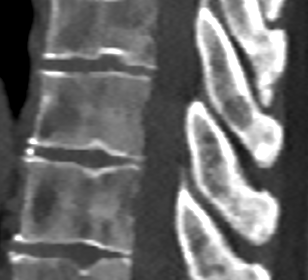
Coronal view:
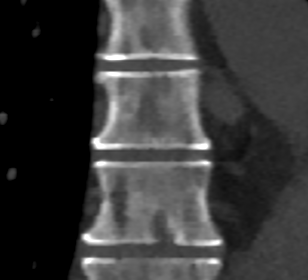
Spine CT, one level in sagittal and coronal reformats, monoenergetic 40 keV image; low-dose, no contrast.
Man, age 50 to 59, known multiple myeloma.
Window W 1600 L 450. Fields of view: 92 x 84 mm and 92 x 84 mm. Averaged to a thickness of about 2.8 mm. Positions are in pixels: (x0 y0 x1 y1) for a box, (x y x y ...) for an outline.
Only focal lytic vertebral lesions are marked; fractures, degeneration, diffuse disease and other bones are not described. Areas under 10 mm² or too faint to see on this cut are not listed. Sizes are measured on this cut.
Thoracic spine.
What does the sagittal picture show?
Lytic lesion, 8 mm, at (60 24 80 50).
Lytic lesion, 8 mm, seen as 2 separate areas, of which the first was measured, (55 96 73 121) and (40 119 53 137).
Lytic lesion, 16 mm, at (34 176 57 227).
Lytic lesion, 8 mm, seen as 3 separate areas, of which the first was measured, (118 187 131 213), (102 222 110 243) and (80 222 91 237).
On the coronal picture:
- Lytic lesion, 6 mm, at (140 28 151 48).
- Lytic lesion, 8 mm, at (140 96 154 121).
- Lytic lesion, 16 mm, outline (116 176 123 178 127 193 123 211 127 223 124 227 119 226 115 219 115 205 103 197 104 192 115 188).
- Lytic lesion, 11 mm, at (150 210 173 243).
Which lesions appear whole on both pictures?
The lesion at (60 24 80 50) (sagittal) is the one at (140 28 151 48) (coronal): 6 mm front to back, 3 mm side to side, 8 mm tall.